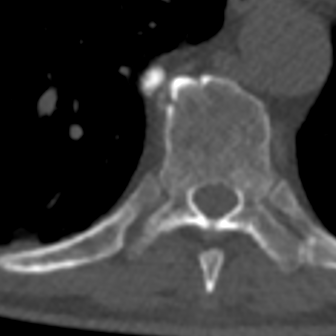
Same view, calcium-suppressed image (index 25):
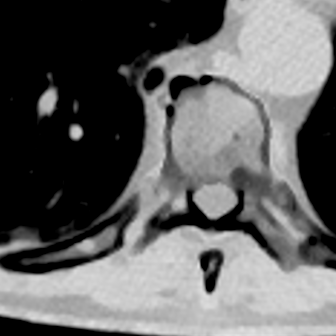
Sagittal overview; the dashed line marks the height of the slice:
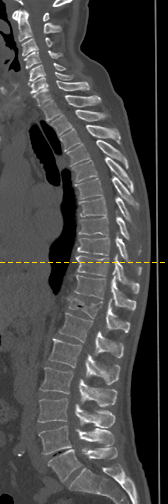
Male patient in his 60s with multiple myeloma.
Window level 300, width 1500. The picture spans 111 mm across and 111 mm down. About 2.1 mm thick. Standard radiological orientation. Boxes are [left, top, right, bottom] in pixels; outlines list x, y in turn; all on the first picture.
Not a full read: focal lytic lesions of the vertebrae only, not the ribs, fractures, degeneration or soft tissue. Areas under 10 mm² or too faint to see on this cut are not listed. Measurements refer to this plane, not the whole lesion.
First image: spine CT, axial close-up, conventional reconstruction; non-contrast, dual-layer spectral CT.
The slice cuts parts of T9 and T10.
The vertebra's cross-section is at [143, 67, 300, 267].
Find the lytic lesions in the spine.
No focal lytic lesion is marked on this image.